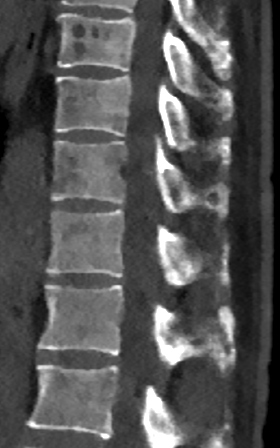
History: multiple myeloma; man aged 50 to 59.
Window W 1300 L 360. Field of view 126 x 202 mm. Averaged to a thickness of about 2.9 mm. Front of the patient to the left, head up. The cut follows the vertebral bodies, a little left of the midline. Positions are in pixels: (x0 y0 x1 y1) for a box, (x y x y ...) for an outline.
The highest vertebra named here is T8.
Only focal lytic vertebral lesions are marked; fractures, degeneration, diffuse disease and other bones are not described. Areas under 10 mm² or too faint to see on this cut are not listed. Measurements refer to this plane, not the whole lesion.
Spine CT, sagittal reformat, monoenergetic 40 keV image; low-dose technique without contrast.
The image shows T8 to L2.
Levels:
T8: (62 0 230 76); T9: (57 13 232 116); T10: (55 77 228 158); T11: (51 141 228 214); T12: (47 211 228 291); L1: (38 285 234 372); L2: (27 365 229 447)
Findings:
Lytic lesion, 7 x 6 mm, at (72 24 85 38).
Lytic lesion, 8 x 5 mm, at (74 41 85 58).
Lytic lesion, 6 x 3 mm, at (91 26 98 37).
Lytic lesion, 8 x 7 mm, at (62 97 77 112).
Lytic lesion, 12 x 10 mm, at (58 157 80 180).